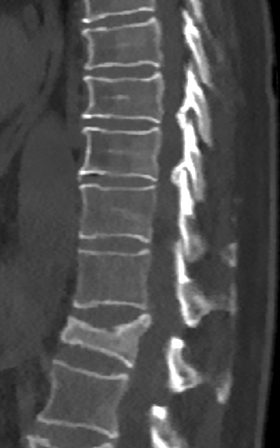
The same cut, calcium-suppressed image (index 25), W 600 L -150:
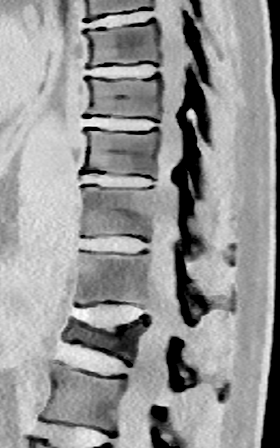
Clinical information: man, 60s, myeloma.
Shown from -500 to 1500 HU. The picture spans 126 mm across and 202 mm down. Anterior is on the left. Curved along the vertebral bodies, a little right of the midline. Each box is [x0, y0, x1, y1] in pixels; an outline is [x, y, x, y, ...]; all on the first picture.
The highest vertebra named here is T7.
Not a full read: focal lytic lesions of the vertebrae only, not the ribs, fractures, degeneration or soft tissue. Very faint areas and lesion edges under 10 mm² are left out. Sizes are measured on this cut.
First image: sagittal reconstruction of a spine CT, 40 keV virtual monoenergetic image; unenhanced low-dose dual-energy scan.
Vertebrae in view: T7 to L3.
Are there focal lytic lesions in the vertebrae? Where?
16 x 9 mm focal osteolytic lesion, at [90, 132, 110, 164].
Total: one focal osteolytic lesion.